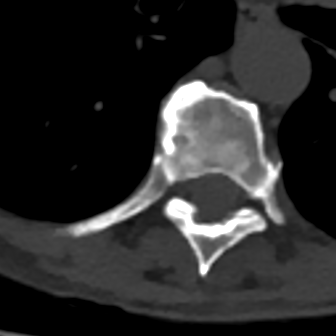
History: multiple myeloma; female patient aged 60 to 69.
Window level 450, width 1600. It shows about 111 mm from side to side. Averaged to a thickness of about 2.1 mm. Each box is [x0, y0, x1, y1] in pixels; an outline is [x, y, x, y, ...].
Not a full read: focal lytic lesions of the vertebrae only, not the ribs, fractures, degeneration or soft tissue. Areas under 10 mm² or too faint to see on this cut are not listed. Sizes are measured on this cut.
Axial CT slice, enlarged on the vertebra, monoenergetic 40 keV image; low-dose, no contrast.
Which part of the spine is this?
Region: thoracic spine.
The vertebra's cross-section is at [164, 83, 269, 273].
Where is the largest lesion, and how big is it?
No focal lytic lesion is marked on this image.